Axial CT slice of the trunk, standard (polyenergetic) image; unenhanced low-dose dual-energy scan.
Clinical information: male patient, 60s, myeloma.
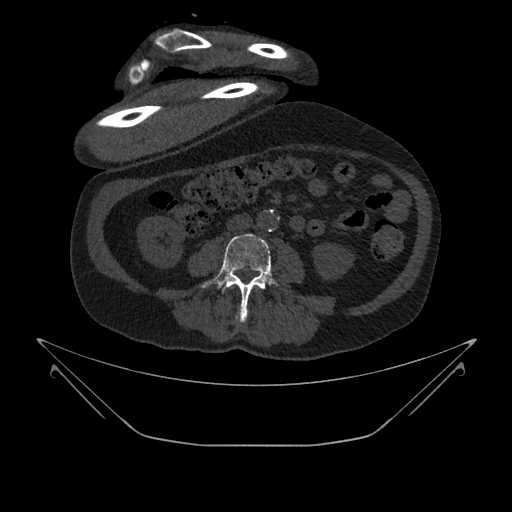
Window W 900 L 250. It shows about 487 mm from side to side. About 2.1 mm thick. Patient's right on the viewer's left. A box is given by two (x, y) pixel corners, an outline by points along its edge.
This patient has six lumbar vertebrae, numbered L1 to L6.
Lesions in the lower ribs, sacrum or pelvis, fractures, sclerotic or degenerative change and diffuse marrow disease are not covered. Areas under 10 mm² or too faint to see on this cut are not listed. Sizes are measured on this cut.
Lumbar spine.
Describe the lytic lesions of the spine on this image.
No focal lytic lesion is marked on this image.